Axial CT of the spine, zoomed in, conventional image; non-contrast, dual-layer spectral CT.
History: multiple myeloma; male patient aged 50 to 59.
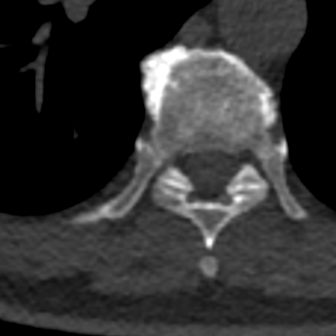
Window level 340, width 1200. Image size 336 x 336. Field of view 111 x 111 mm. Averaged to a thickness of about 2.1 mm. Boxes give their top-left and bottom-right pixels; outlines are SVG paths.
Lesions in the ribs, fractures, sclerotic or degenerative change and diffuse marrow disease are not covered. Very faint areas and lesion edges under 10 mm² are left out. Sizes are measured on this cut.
Region: thoracic spine.
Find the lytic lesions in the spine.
No lytic lesion is recorded on this cut.